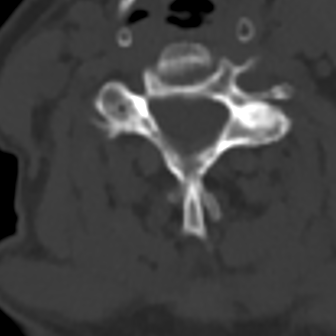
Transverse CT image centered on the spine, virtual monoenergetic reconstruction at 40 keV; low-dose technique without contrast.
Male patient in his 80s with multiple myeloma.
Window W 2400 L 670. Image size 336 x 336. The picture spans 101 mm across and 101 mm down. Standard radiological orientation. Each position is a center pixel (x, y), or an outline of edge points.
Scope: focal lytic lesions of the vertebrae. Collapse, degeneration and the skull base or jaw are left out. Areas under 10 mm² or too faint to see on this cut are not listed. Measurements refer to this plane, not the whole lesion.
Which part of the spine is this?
Region: cervical spine.
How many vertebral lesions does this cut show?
No lytic lesion was outlined on this cut.